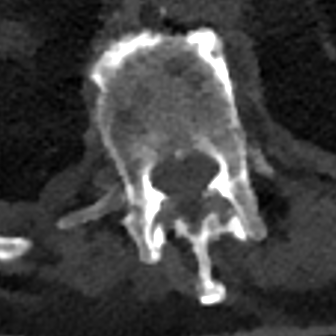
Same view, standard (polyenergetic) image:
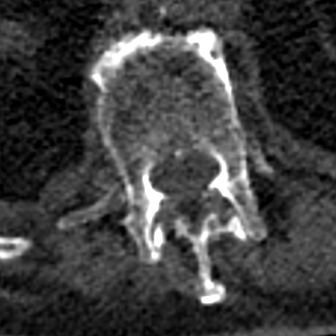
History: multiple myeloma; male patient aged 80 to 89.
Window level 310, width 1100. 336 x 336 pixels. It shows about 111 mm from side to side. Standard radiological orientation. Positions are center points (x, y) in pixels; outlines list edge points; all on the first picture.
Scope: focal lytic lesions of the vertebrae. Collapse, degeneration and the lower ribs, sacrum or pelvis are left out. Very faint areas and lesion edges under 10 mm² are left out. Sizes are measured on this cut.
First image: spine CT, axial close-up, 40 keV virtual monoenergetic image; unenhanced low-dose dual-energy scan.
Thoracic and lumbar spine.
The slice cuts parts of T12 and L1.
Lesions:
Lytic lesion, 6 x 5 mm, at center (124, 116). Lytic lesion, 6 x 5 mm, at center (196, 80).
Total: two lytic lesions.